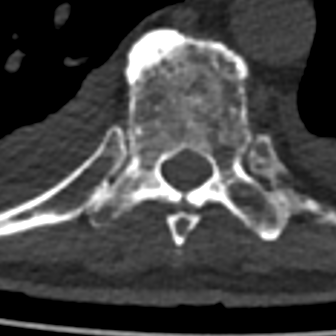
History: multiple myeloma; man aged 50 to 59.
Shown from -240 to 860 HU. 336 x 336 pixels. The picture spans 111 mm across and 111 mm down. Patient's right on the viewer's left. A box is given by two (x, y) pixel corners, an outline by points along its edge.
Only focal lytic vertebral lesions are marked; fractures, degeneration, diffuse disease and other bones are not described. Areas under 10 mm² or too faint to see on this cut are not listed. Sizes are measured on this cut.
Spine CT, axial close-up, standard (polyenergetic) image; low-dose, no contrast.
The slice lies in the thoracic spine.
Lesions:
[{"label": "lytic lesion", "size": "17 x 7 mm", "location": "in 3 parts (size of the first), outline (208, 120) (218, 122) (218, 143) (232, 146) (235, 150) (226, 167) (222, 167) (213, 155) (213, 144) (210, 140) (212, 128), (223, 79)-(240, 106) and (144, 87)-(163, 104)"}]